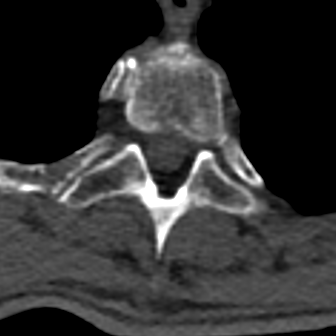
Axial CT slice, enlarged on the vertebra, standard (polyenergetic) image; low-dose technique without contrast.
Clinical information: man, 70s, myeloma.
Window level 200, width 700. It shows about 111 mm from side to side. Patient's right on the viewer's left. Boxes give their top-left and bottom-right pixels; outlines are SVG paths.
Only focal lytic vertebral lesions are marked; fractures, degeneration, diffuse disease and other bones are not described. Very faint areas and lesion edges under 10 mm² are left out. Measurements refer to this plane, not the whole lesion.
The slice lies in the thoracic spine.
Levels in the slice: T2 and T3.
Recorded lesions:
No lytic lesion is recorded on this cut.